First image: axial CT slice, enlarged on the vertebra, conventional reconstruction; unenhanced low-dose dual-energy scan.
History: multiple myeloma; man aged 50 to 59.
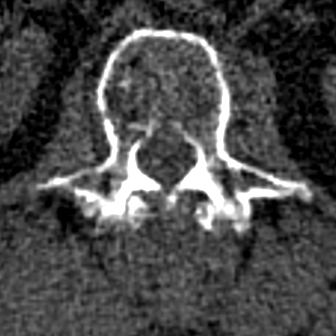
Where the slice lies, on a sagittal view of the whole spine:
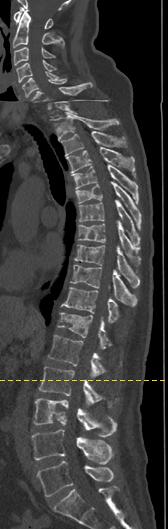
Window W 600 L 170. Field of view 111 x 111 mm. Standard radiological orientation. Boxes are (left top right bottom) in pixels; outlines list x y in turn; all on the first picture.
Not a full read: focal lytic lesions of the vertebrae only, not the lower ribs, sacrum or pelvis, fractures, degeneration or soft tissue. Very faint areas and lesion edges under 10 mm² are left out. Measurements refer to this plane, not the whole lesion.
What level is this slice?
The slice cuts parts of L1 and L2.
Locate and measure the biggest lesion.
Focal osteolytic lesion, 14 x 10 mm, at (104 86 139 126); about 0 HU inside.
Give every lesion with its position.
Focal osteolytic lesion, 14 x 10 mm, at (104 86 139 126); about 0 HU inside.
Focal osteolytic lesion, 5 x 4 mm, at (128 57 142 68).